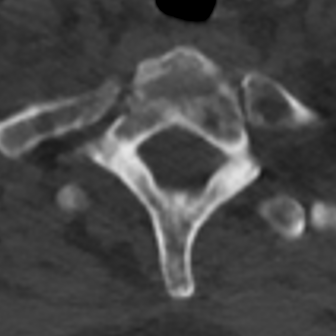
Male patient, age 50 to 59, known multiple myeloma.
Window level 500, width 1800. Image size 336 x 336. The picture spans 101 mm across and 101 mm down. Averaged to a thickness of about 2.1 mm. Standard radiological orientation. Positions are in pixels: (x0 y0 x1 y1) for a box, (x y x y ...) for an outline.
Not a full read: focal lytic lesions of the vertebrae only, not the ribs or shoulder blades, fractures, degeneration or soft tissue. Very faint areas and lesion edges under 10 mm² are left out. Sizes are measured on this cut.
Axial CT slice, enlarged on the vertebra, standard (polyenergetic) image; non-contrast, dual-layer spectral CT.
Region: cervical and thoracic spine.
The slice cuts parts of C7, T1 and T2.
The vertebra's cross-section is at (77 84 259 298).
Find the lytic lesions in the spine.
6 mm focal lytic lesion, at (204 111 218 130).
In all, one focal lytic lesion on this image.